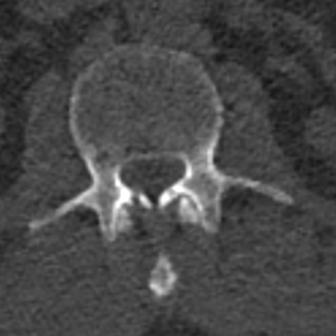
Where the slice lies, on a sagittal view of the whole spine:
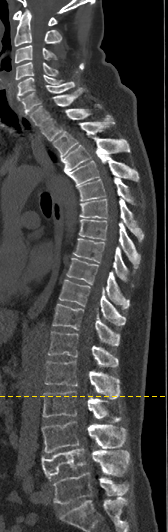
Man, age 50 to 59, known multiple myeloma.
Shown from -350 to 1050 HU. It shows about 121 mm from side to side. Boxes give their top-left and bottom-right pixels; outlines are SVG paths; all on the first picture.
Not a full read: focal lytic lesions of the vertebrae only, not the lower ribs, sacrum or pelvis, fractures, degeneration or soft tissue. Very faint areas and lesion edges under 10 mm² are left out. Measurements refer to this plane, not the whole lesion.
First image: spine CT, axial close-up, standard (polyenergetic) image; unenhanced low-dose dual-energy scan.
The slice cuts parts of L1 and L2.
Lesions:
No lytic lesion was outlined on this cut.